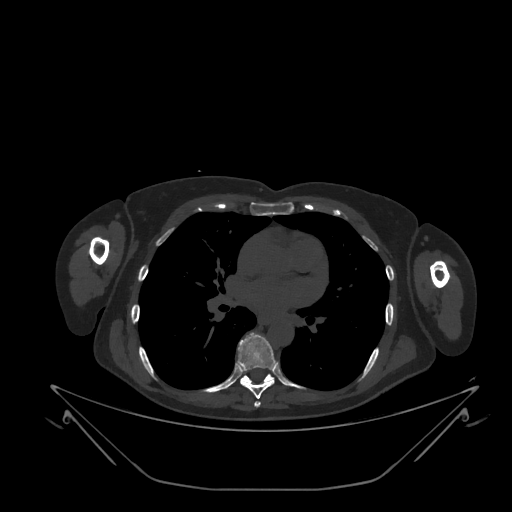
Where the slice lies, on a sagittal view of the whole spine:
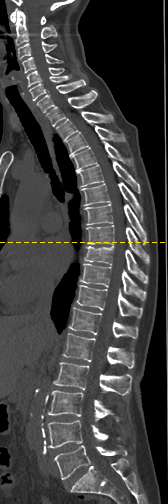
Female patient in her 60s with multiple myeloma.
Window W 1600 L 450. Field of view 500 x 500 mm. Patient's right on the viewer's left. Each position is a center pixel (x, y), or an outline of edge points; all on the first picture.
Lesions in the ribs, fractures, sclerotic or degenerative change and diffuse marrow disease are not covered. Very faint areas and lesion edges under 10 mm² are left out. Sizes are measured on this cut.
First image: transverse CT image of the body, 40 keV virtual monoenergetic image; unenhanced low-dose dual-energy scan.
Levels in the slice: T8 and T9.
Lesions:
No lytic lesion is recorded on this cut.